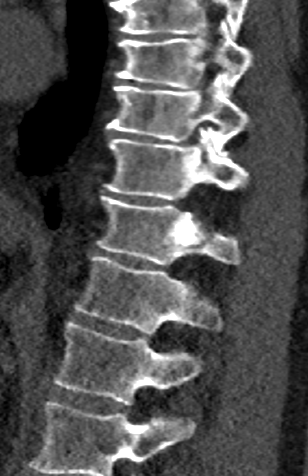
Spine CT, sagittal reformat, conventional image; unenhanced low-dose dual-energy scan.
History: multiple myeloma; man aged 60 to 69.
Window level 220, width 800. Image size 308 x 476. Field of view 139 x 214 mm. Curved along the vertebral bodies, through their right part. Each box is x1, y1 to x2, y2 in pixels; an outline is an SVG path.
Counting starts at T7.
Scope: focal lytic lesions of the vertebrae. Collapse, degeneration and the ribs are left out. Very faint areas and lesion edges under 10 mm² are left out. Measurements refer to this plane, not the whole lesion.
The image shows T7 to L2.
Findings:
Osteolytic lesion, 11 x 6 mm, at x1=142 y1=95 x2=156 y2=119; attenuation near 60 HU. Osteolytic lesion, 5 x 3 mm, at x1=99 y1=360 x2=109 y2=368.
In all, two osteolytic lesions on this image. The largest measures 11 x 6 mm.